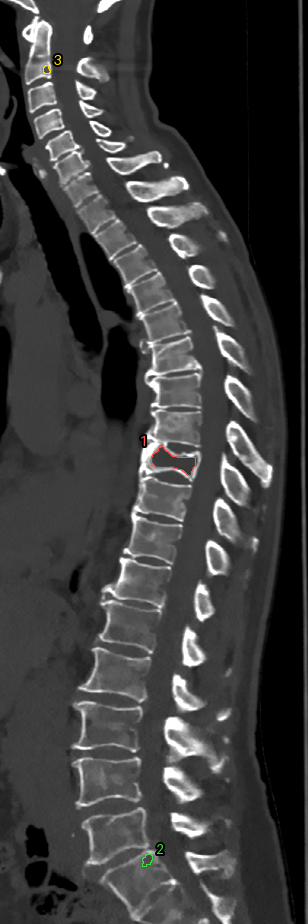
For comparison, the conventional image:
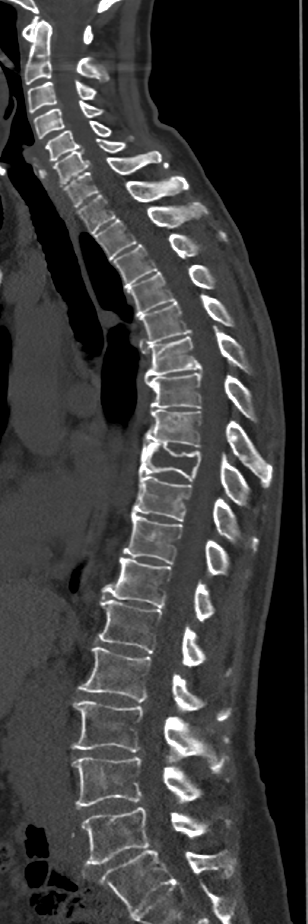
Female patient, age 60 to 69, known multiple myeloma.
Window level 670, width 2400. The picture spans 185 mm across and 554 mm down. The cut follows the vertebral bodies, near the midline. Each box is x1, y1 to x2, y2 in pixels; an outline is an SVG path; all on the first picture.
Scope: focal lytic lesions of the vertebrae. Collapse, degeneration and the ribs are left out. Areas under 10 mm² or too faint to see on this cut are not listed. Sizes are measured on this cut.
First image: sagittal CT reformat of the spine, monoenergetic 40 keV image; non-contrast, dual-layer spectral CT.
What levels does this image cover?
Levels shown: C1 to L5.
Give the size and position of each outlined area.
1. Focal lytic lesion, 26 by 12 mm, outline M161 447L172 457L194 458V465L190 471V474H188L181 468L173 466H156L152 462V457Z.
2. Focal lytic lesion, 8 by 5 mm, at x1=143 y1=855 x2=151 y2=865.
3. Focal lytic lesion, 4 by 3 mm, at x1=44 y1=66 x2=49 y2=72.